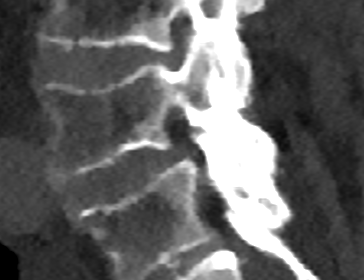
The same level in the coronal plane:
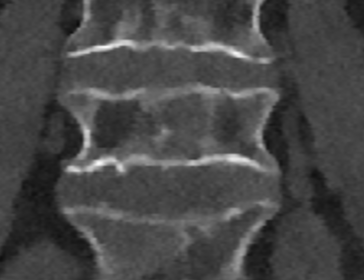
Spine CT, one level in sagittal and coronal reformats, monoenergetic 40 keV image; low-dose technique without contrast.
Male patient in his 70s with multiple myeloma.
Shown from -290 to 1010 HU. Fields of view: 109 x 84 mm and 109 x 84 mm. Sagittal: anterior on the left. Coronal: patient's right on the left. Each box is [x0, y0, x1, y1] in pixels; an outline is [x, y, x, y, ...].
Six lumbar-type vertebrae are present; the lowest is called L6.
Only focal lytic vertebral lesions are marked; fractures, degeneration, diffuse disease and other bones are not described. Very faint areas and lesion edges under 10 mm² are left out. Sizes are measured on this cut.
Lumbar spine.
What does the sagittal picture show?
| Finding | Size | Location |
|---|---|---|
| lytic lesion | partly visible | seen as 2 separate areas, outline [69, 0, 143, 0, 143, 3, 137, 7, 136, 12, 127, 17, 126, 28, 118, 30, 113, 22, 110, 28, 100, 34, 97, 28, 91, 29, 84, 25, 84, 11, 70, 4] and [148, 0, 159, 11] |
| lytic lesion | 16 x 10 mm | outline [125, 88, 131, 90, 124, 100, 137, 103, 130, 105, 127, 111, 134, 114, 142, 110, 143, 117, 133, 124, 128, 133, 119, 133, 113, 138, 114, 108, 110, 105, 110, 95, 114, 89] |
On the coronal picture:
| Finding | Size | Location |
|---|---|---|
| lytic lesion | partly visible | seen as 4 separate areas, outline [220, 0, 239, 0, 241, 5, 249, 6, 252, 12, 249, 20, 232, 26, 231, 36, 226, 40, 217, 40, 214, 37, 217, 33, 214, 13], outline [92, 0, 122, 1, 119, 6, 122, 14, 112, 29, 112, 37, 106, 42, 93, 45, 90, 39, 96, 34, 97, 25, 90, 11], [168, 16, 180, 31] and [142, 0, 151, 14] |
| lytic lesion | 19 x 13 mm | outline [120, 100, 137, 100, 137, 119, 143, 122, 143, 116, 150, 114, 153, 123, 134, 123, 128, 137, 107, 150, 97, 146, 93, 136, 97, 127, 95, 118, 102, 103] |
| lytic lesion | 15 x 9 mm | outline [227, 99, 243, 110, 239, 115, 242, 127, 236, 133, 242, 137, 245, 143, 243, 147, 237, 141, 222, 143, 217, 139, 214, 123, 220, 117, 216, 110] |
| lytic lesion | partly visible | outline [195, 264, 218, 264, 219, 271, 214, 277, 207, 279, 143, 279, 153, 274, 188, 270] |
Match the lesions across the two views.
The lesion at [110, 88, 143, 138] (sagittal) is the one at [214, 99, 245, 147] (coronal): 10 mm front to back, 9 mm side to side, 15 mm tall.